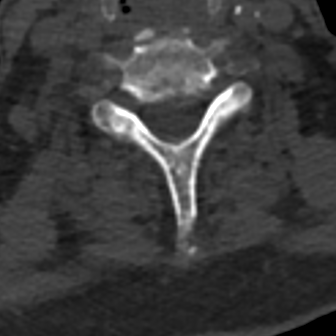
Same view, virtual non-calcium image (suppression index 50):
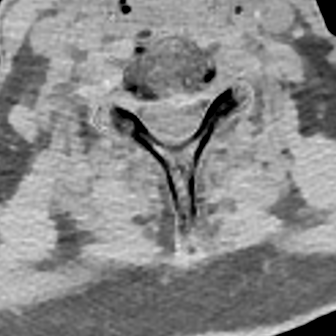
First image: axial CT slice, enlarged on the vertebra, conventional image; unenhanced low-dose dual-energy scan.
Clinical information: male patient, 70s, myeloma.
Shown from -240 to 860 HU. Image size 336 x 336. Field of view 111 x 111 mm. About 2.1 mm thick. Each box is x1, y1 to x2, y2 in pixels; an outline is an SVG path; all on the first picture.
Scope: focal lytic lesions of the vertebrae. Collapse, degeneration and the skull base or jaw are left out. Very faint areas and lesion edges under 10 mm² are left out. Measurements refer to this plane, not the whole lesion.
The slice lies in the cervical spine.
Levels in the slice: C6 and C7.
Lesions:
No lytic lesion was outlined on this cut.